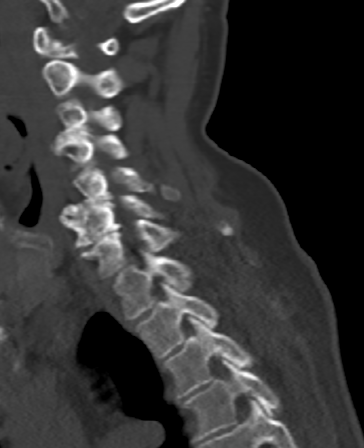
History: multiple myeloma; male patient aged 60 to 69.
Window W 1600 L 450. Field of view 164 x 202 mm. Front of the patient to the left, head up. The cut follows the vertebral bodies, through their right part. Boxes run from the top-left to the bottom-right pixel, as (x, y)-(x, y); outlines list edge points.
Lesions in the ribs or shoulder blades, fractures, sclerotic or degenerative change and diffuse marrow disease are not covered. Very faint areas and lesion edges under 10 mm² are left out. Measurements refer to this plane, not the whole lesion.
Sagittal reconstruction of a spine CT, standard (polyenergetic) image; low-dose, no contrast.
The image shows C1 to T5.
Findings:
- Lytic lesion, 5 x 2 mm, at (65, 147)-(75, 152).